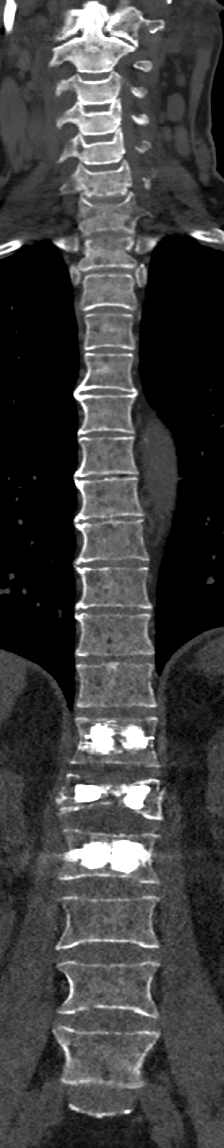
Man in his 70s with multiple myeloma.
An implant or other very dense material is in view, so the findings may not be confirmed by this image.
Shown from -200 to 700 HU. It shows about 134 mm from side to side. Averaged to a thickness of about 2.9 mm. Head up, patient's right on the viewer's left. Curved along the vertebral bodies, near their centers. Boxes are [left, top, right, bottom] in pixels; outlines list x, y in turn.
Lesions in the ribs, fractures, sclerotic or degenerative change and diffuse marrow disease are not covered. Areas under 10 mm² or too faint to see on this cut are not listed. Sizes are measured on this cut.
Spine CT, coronal reformat, conventional image; non-contrast, dual-layer spectral CT.
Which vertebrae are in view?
The image shows C1 to L5.
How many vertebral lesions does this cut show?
Eight focal osteolytic lesions.
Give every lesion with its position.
- 0.8 x 0.5 cm focal osteolytic lesion, at [76, 141, 83, 153].
- 1.0 x 0.4 cm focal osteolytic lesion, at [83, 208, 95, 219].
- 0.5 x 0.3 cm focal osteolytic lesion, at [94, 257, 100, 263].
- 0.4 x 0.3 cm focal osteolytic lesion, at [92, 326, 98, 332].
- 0.5 x 0.4 cm focal osteolytic lesion, at [115, 441, 122, 447].
- 0.6 x 0.4 cm focal osteolytic lesion, at [96, 490, 103, 497].
- 0.5 x 0.3 cm focal osteolytic lesion, at [88, 540, 95, 544].
- 0.5 x 0.4 cm focal osteolytic lesion, at [76, 983, 82, 990].